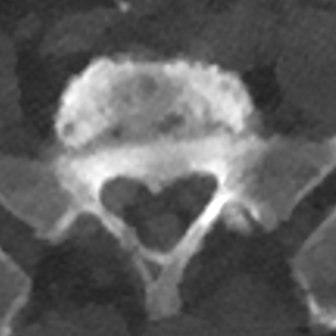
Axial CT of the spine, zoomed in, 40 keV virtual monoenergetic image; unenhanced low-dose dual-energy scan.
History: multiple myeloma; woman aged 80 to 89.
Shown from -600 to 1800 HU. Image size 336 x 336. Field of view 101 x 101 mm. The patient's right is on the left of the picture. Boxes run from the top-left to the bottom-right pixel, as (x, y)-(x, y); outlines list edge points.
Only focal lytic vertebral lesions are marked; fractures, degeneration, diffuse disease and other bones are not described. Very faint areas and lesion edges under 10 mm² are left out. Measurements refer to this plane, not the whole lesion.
Lumbar spine.
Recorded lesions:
No focal lytic lesion is marked on this image.